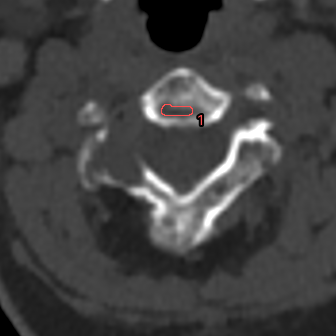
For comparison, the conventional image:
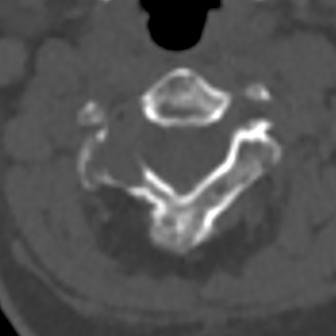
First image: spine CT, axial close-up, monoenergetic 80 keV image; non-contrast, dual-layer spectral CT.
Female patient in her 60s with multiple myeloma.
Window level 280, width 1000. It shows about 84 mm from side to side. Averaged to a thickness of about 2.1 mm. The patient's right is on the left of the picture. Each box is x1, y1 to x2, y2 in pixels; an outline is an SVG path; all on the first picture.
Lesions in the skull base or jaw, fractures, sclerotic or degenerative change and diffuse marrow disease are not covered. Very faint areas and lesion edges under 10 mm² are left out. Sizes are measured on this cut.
The slice passes through C2.
C2 lies at x1=81 y1=69 x2=280 y2=252.
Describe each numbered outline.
1. 7 mm osteolytic lesion, at x1=162 y1=105 x2=191 y2=114.